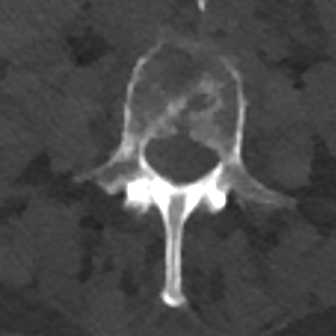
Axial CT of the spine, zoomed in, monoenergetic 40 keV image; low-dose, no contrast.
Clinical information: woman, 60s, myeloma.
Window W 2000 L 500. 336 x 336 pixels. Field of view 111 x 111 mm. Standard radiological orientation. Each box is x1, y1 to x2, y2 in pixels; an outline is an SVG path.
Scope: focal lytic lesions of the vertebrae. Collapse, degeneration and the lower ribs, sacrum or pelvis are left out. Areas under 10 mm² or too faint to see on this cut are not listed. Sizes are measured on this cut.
Lumbar spine.
Level: L3.
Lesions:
38 x 26 mm osteolytic lesion, seen as 2 separate areas, of which the first was measured, outline M166 45L190 55L209 53L235 79L236 127L232 137L221 134L214 121L216 113L225 106L222 97L225 83L208 72H203L175 96L166 95L155 81L150 91L162 98V112L157 114L152 108L134 110L133 90L145 77L142 66Z and outline M194 94H205L206 99L212 103L200 110L190 111L186 115L189 134L187 137H179L175 122L180 119L181 110L186 107Z.
Summary: one osteolytic lesion.